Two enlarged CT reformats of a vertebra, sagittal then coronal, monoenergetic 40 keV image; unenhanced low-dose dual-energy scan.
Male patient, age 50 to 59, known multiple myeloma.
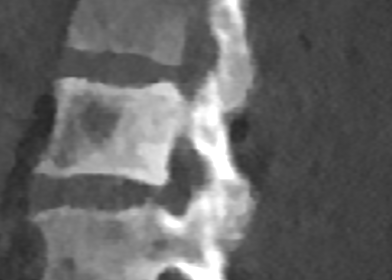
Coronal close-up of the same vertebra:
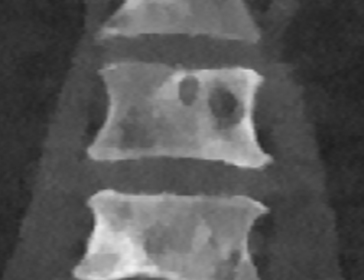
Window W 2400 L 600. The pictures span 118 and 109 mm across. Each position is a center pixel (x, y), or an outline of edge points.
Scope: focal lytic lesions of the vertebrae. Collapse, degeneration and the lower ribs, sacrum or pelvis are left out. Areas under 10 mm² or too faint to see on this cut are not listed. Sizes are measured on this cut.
The pictures show the lumbar spine.
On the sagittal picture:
- Focal lytic lesion, 24 x 13 mm, outline (92, 99) (117, 115) (115, 125) (101, 142) (95, 141) (79, 128) (76, 147) (66, 153) (69, 165) (66, 168) (56, 167) (54, 157) (61, 148) (67, 115) (81, 113).
- Focal lytic lesion, 7 x 5 mm, at center (64, 265).
- Focal lytic lesion, 5 x 3 mm, at center (160, 245).
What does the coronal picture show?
Focal lytic lesion, 14 x 9 mm, outline (131, 106) (135, 106) (136, 109) (136, 126) (145, 131) (146, 138) (152, 141) (151, 146) (122, 145) (124, 131) (121, 124) (125, 120) (131, 123) (133, 121) (127, 113).
Focal lytic lesion, 9 x 6 mm, at center (188, 90).
Focal lytic lesion, 13 x 8 mm, at center (222, 107).
Focal lytic lesion, 5 x 3 mm, at center (234, 257).
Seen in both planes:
The lesion at center (86, 133) (sagittal) is the one at center (222, 107) (coronal): 19 mm front to back, 9 mm side to side, 21 mm tall.
Sagittal center (64, 265) matches coronal center (234, 257); AP 6 mm, transverse 4 mm, craniocaudal 5 mm.